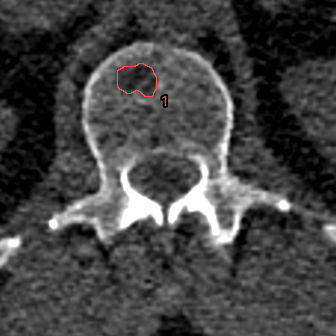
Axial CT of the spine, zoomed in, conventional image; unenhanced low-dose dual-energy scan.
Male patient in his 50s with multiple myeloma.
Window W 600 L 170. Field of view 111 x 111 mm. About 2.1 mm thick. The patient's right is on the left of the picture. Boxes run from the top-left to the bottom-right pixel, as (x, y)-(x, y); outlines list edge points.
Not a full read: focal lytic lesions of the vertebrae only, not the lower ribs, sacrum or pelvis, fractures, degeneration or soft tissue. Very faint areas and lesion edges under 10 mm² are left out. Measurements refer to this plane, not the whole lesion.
Region: lumbar spine.
Level: L1.
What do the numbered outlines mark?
1. 1.4 x 1.0 cm focal osteolytic lesion, at (118, 64)-(155, 95); mean about -20 HU.